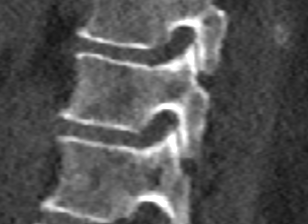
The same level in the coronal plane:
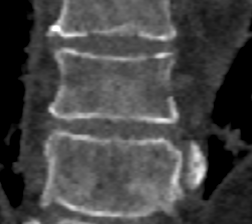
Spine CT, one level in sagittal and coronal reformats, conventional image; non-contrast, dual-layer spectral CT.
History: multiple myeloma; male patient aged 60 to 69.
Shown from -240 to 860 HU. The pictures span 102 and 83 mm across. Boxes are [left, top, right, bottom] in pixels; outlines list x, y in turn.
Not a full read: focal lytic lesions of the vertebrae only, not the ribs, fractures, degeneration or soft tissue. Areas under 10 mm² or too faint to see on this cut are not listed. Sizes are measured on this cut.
Thoracic spine.
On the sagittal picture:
Lytic lesion, 10 mm, at [109, 87, 135, 113].
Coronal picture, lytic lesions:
13 mm lytic lesion, at [65, 56, 101, 88]. Lytic lesion, 12 mm, at [144, 84, 169, 117].
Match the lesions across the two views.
The lesion at [109, 87, 135, 113] (sagittal) is the one at [144, 84, 169, 117] (coronal): 9 mm front to back, 8 mm side to side, 11 mm tall.